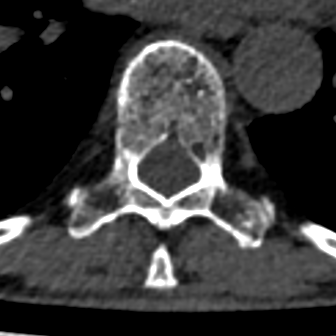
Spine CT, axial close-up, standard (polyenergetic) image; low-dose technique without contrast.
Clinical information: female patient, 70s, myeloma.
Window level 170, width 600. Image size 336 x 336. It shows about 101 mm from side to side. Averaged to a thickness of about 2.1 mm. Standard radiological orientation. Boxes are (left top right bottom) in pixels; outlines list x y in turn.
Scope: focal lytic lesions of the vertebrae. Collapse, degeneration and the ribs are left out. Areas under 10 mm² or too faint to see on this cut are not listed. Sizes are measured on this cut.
Region: thoracic spine.
Levels in the slice: T8 and T9.
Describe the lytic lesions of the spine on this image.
- 12 x 9 mm lytic lesion, outline (188 57 196 58 197 70 194 78 201 79 207 85 207 91 199 89 190 94 185 85 194 79 173 77 175 72 183 69 181 64); about 20 HU inside.